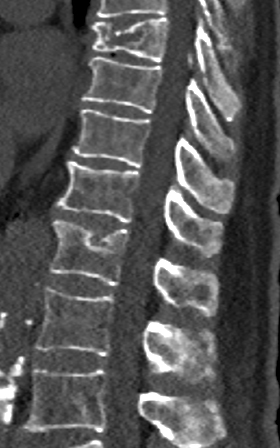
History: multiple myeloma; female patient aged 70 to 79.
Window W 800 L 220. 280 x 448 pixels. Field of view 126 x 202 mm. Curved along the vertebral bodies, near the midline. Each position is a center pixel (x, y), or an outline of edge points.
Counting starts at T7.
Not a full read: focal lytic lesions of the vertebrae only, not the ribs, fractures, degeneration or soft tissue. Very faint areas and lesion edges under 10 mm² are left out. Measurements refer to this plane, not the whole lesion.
Sagittal reconstruction of a spine CT, standard (polyenergetic) image; unenhanced low-dose dual-energy scan.
Levels shown: T7 to L3.
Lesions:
- 17 mm focal lytic lesion, in 2 parts (size of the first), outline (137, 31) (141, 31) (141, 37) (138, 40) (111, 47) (106, 44) (106, 42) (114, 36) (135, 33) and center (150, 37); attenuation near 50 HU.
- 6 mm focal lytic lesion, at center (107, 70).
- 10 mm focal lytic lesion, at center (131, 77); attenuation near 70 HU.
- 8 mm focal lytic lesion, at center (75, 198).
- 7 mm focal lytic lesion, at center (88, 184).
- 12 mm focal lytic lesion, at center (71, 257); attenuation near 30 HU.
- 8 mm focal lytic lesion, at center (202, 292).
- 12 mm focal lytic lesion, at center (94, 408); attenuation near 40 HU.